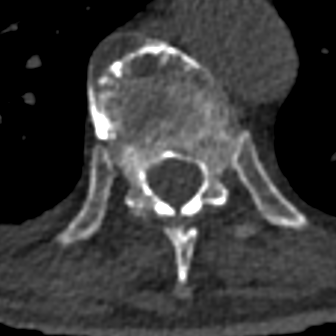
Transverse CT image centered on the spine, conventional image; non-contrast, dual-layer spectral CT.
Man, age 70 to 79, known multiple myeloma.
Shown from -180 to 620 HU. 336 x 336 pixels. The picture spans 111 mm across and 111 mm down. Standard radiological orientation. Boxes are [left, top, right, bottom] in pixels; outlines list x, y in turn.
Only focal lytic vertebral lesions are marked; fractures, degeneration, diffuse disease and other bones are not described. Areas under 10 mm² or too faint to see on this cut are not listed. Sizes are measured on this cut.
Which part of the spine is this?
Thoracic spine.
Levels in the slice: T9 and T10.
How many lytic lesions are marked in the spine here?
One focal lytic lesion.
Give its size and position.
Focal lytic lesion, 12 x 8 mm, at [131, 54, 165, 78]; attenuation near 10 HU.